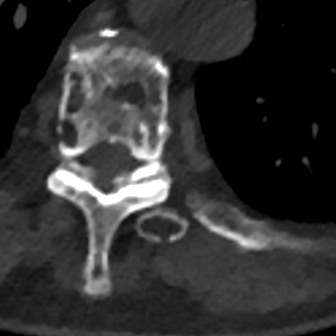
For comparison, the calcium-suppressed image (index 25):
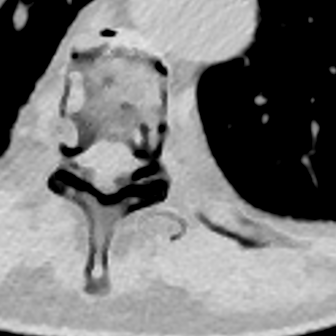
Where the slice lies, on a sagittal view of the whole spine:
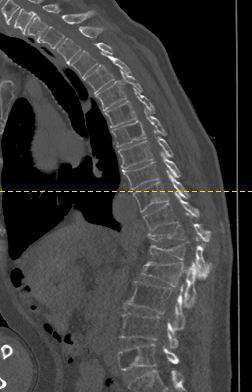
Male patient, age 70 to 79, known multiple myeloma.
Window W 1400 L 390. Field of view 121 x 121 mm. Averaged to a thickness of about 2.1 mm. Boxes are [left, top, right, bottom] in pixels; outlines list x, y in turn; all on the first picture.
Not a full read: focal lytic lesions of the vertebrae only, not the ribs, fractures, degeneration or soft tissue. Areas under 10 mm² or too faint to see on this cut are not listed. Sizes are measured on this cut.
Top picture: spine CT, axial close-up, monoenergetic 40 keV image; unenhanced low-dose dual-energy scan.
Levels in the slice: T10 and T11.
Recorded lesions:
Osteolytic lesion, 1.4 x 0.6 cm, seen as 2 separate areas, of which the first was measured, [67, 72, 82, 111] and [62, 121, 77, 146]. Osteolytic lesion, 2.0 x 0.9 cm, seen as 2 separate areas, of which the first was measured, [105, 83, 158, 109] and [144, 112, 156, 130].
In all, two osteolytic lesions on this image. Largest: 2.0 x 0.9 cm.